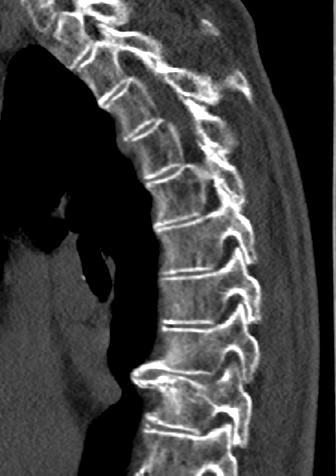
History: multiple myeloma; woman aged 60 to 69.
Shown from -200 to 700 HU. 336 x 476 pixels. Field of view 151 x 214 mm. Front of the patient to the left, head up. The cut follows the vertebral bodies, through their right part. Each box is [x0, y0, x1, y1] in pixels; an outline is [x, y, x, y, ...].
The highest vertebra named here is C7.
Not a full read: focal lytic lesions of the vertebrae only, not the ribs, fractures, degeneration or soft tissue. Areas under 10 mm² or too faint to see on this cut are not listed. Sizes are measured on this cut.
Spine CT, sagittal reformat, conventional reconstruction; non-contrast, dual-layer spectral CT.
Vertebrae in view: C7 to T10.
Findings:
Lytic lesion, 7 x 5 mm, at [182, 79, 194, 91].
Lytic lesion, 15 x 8 mm, outline [152, 136, 157, 141, 159, 149, 165, 151, 167, 154, 167, 159, 164, 164, 152, 161, 151, 151, 149, 147, 144, 144, 144, 139].
Lytic lesion, 9 x 5 mm, seen as 2 separate areas, of which the first was measured, [177, 182, 187, 200] and [193, 183, 200, 191].
Lytic lesion, 8 x 5 mm, at [193, 358, 209, 368].
Lytic lesion, 8 x 4 mm, at [193, 413, 207, 425].